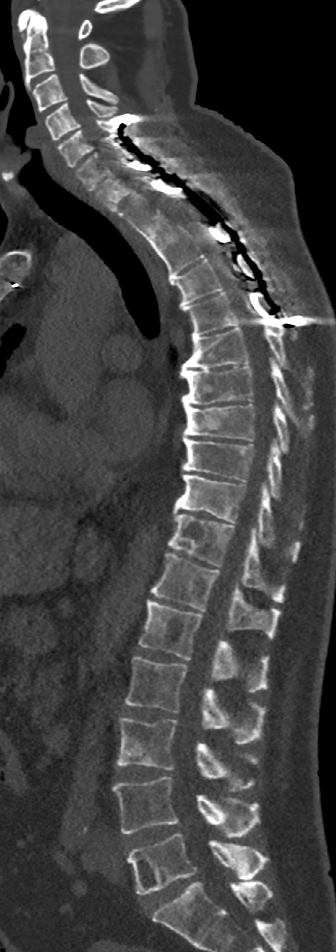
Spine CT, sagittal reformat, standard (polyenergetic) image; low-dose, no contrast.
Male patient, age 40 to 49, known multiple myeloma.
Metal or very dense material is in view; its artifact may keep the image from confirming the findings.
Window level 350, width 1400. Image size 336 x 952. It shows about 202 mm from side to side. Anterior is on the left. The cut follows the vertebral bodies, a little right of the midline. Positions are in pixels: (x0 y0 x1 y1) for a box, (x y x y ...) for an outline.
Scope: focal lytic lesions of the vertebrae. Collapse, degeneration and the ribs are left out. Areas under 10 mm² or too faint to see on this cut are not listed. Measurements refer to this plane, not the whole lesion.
The image shows C1 to L5.
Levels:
C1: (17 10 91 39); C2: (24 11 109 84); C3: (33 73 117 110); C4: (46 99 115 139); C5: (58 116 120 166); C6: (76 133 131 190); C7: (97 160 145 210); T1: (118 181 160 232); T2: (142 195 188 257); T3: (162 226 229 280); T4: (170 257 245 307); T5: (183 292 283 336); T6: (181 320 310 394); T7: (180 362 312 422); T8: (183 400 288 452); T9: (183 437 302 526); T10: (173 475 299 561); T11: (168 515 284 602); T12: (151 553 279 639); L1: (138 600 268 692); L2: (125 657 265 744); L3: (116 718 258 790); L4: (113 777 258 837); L5: (128 833 268 894)
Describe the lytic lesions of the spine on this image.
- 6 x 4 mm focal osteolytic lesion, at (30 53 36 61).
- 12 x 7 mm focal osteolytic lesion, at (201 302 219 314).
- 7 x 3 mm focal osteolytic lesion, at (178 541 188 546).
- 13 x 11 mm focal osteolytic lesion, at (183 522 203 539).
- 11 x 6 mm focal osteolytic lesion, at (196 581 205 598).
- 14 x 10 mm focal osteolytic lesion, outline (172 618 175 618 182 623 182 632 177 637 177 641 171 641 169 637 165 636 167 633 168 622).
- 17 x 9 mm focal osteolytic lesion, outline (141 860 145 861 148 864 154 876 155 883 148 887 144 887 142 885 142 875 139 873 138 864).